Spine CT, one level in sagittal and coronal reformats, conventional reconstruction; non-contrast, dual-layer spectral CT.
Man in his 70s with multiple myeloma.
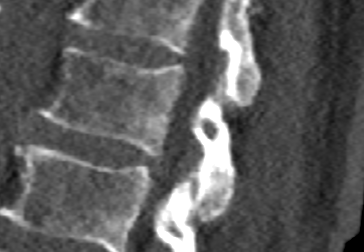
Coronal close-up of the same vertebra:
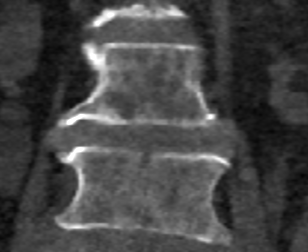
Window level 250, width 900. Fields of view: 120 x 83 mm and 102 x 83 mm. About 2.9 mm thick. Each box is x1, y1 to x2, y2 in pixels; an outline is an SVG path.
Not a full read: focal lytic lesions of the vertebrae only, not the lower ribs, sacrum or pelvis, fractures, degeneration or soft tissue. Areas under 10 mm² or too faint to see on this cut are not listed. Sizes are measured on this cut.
The pictures show the thoracic and lumbar spine.
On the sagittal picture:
| Label | Size on this cut | Position |
|---|---|---|
| focal lytic lesion | 1.1 x 0.7 cm | seen as 3 separate areas, of which the first was measured, x1=71 y1=57 x2=103 y2=85, x1=60 y1=101 x2=79 y2=120 and x1=66 y1=82 x2=81 y2=94 |
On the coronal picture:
| Label | Size on this cut | Position |
|---|---|---|
| focal lytic lesion | 2.2 x 1.3 cm | outline M161 62L166 67L163 78L166 81L179 80L181 82V87L174 94L175 98L178 101L192 96L196 99L198 113L192 118L162 116L151 102L145 100L146 73Z |